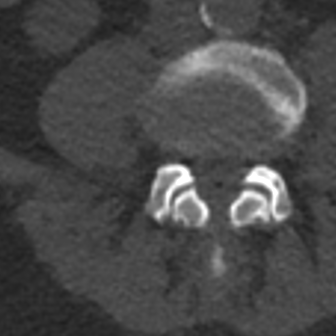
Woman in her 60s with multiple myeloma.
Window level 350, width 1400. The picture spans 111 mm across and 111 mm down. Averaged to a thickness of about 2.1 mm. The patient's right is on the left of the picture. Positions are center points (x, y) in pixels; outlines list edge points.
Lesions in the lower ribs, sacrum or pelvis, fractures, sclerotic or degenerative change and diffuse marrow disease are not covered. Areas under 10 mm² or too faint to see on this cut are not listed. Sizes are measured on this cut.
Transverse CT image centered on the spine, standard (polyenergetic) image; low-dose, no contrast.
Lumbar spine.
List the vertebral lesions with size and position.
No focal lytic lesion is marked on this image.